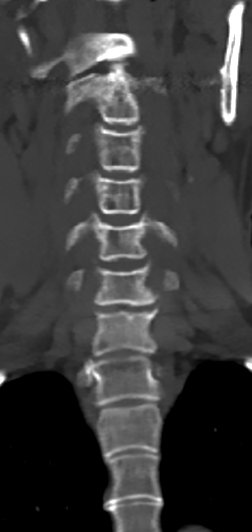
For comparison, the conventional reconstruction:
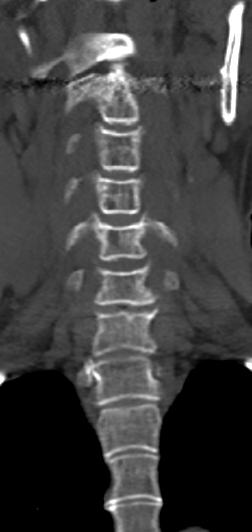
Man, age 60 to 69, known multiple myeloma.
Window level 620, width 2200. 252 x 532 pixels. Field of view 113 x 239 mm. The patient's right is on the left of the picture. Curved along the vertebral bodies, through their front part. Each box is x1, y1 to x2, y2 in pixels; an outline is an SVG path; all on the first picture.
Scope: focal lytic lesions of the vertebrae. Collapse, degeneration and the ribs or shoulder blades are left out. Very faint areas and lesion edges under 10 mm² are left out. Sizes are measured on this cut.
First image: coronal CT reformat of the spine, virtual monoenergetic reconstruction at 40 keV; unenhanced low-dose dual-energy scan.
Vertebrae in view: C1 to T4.
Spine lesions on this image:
Focal osteolytic lesion, 0.6 x 0.3 cm, at x1=110 y1=152 x2=117 y2=163.
Focal osteolytic lesion, 0.5 x 0.3 cm, at x1=108 y1=200 x2=115 y2=209.
Focal osteolytic lesion, 1.0 x 0.3 cm, at x1=127 y1=187 x2=133 y2=209.
Focal osteolytic lesion, 0.8 x 0.5 cm, at x1=108 y1=230 x2=119 y2=247.
Focal osteolytic lesion, 1.6 x 0.6 cm, at x1=101 y1=362 x2=135 y2=375.